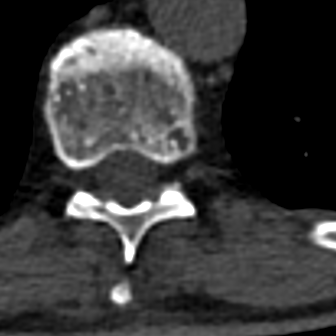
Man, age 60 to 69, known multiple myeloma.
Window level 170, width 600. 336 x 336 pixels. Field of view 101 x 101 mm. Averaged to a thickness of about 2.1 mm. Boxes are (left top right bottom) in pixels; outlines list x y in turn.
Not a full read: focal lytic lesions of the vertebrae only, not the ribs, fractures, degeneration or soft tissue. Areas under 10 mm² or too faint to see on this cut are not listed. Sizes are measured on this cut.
Spine CT, axial close-up, standard (polyenergetic) image; unenhanced low-dose dual-energy scan.
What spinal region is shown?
Region: thoracic spine.
The vertebra's cross-section is at (44 30 196 260).
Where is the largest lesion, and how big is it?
Focal lytic lesion, 11 x 6 mm, at (55 82 76 116); mean about 40 HU.
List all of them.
- Focal lytic lesion, 11 x 6 mm, at (55 82 76 116); mean about 40 HU.
- Focal lytic lesion, 5 x 4 mm, at (158 111 173 123).
- Focal lytic lesion, 7 x 5 mm, at (168 128 186 149).